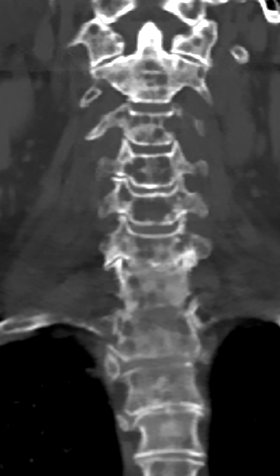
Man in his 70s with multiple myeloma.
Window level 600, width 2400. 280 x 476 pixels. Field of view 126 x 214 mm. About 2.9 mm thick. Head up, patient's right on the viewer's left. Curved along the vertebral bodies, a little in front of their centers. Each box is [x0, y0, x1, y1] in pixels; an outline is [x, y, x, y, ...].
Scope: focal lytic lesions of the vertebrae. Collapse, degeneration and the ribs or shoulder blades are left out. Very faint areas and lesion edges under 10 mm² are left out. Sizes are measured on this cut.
Coronal reconstruction of a spine CT, virtual monoenergetic reconstruction at 40 keV; unenhanced low-dose dual-energy scan.
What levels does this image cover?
The image shows C1 to T4.
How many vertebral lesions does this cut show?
17 focal lytic lesions.
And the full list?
- Focal lytic lesion, 6 by 4 mm, seen as 2 separate areas, of which the first was measured, [156, 75, 166, 84] and [146, 61, 156, 68].
- Focal lytic lesion, 9 by 4 mm, at [131, 116, 149, 125].
- Focal lytic lesion, 8 by 7 mm, seen as 2 separate areas, of which the first was measured, [163, 115, 179, 131] and [148, 129, 162, 142].
- Focal lytic lesion, 12 by 10 mm, at [124, 158, 146, 182].
- Focal lytic lesion, 13 by 9 mm, at [152, 157, 171, 184].
- Focal lytic lesion, 7 by 4 mm, at [120, 186, 129, 200].
- Focal lytic lesion, 18 by 10 mm, at [132, 198, 171, 220].
- Focal lytic lesion, 11 by 8 mm, at [135, 238, 153, 258].
- Focal lytic lesion, 4 by 3 mm, at [174, 243, 182, 249].
- Focal lytic lesion, 6 by 4 mm, at [128, 276, 138, 287].
- Focal lytic lesion, 9 by 6 mm, at [139, 291, 155, 306].
- Focal lytic lesion, 7 by 5 mm, seen as 2 separate areas, of which the first was measured, [122, 322, 132, 336] and [124, 340, 134, 350].
- Focal lytic lesion, 14 by 8 mm, seen as 2 separate areas, of which the first was measured, outline [179, 318, 186, 321, 190, 328, 190, 332, 186, 335, 186, 340, 184, 341, 181, 339, 183, 336, 179, 331, 170, 330, 168, 327, 161, 325, 165, 319, 177, 320] and [141, 318, 154, 324].
- Focal lytic lesion, 5 by 3 mm, at [131, 374, 138, 384].
- Focal lytic lesion, 4 by 3 mm, at [183, 440, 190, 447].
- Focal lytic lesion, partly visible, at [152, 462, 162, 475].
- Focal lytic lesion, partly visible, at [177, 464, 186, 475].